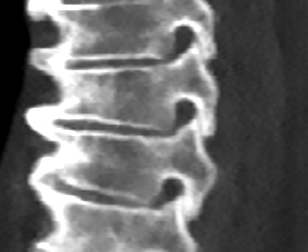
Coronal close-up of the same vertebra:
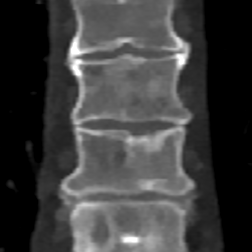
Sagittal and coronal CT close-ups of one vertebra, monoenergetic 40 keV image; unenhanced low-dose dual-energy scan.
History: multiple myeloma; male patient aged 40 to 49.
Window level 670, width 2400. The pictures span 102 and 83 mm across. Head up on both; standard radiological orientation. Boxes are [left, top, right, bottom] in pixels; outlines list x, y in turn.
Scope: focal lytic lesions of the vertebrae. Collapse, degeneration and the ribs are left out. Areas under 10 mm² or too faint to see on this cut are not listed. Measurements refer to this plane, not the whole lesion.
Region: thoracic spine.
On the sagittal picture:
6 mm focal osteolytic lesion, at [117, 72, 133, 80].
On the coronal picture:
6 mm focal osteolytic lesion, at [85, 66, 102, 76].
9 mm focal osteolytic lesion, at [91, 215, 107, 243].
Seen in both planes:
The lesion at [117, 72, 133, 80] (sagittal) is the one at [85, 66, 102, 76] (coronal): 5 mm front to back, 6 mm side to side, 3 mm tall.